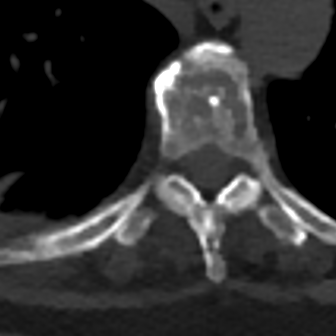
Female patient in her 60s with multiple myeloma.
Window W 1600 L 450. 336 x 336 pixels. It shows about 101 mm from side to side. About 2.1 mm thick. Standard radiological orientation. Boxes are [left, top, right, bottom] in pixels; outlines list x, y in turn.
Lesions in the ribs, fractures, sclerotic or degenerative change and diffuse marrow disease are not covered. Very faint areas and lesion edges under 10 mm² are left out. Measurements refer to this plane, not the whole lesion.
Spine CT, axial close-up, virtual monoenergetic reconstruction at 40 keV; low-dose technique without contrast.
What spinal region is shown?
Region: thoracic spine.
Vertebra: [153, 43, 259, 282].
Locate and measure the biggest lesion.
- Focal osteolytic lesion, 25 x 12 mm, seen as 2 separate areas, of which the first was measured, outline [215, 71, 224, 72, 237, 86, 237, 100, 246, 110, 246, 129, 240, 137, 235, 135, 235, 115, 225, 103, 227, 93, 224, 87, 181, 84, 184, 76, 211, 74] and [187, 97, 208, 116].